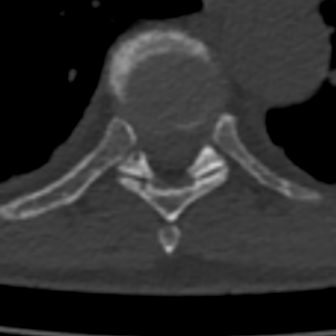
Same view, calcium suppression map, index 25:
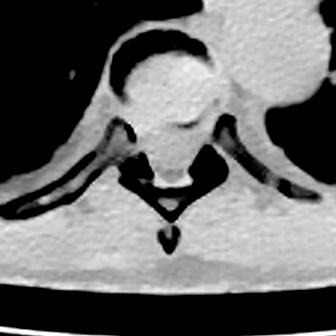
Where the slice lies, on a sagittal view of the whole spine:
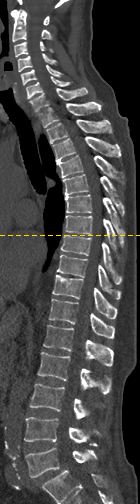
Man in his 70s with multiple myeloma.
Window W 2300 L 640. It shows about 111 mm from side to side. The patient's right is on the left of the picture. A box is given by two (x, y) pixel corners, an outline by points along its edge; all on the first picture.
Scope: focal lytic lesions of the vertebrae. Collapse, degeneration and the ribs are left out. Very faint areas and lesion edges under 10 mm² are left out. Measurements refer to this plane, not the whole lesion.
First image: axial CT slice, enlarged on the vertebra, conventional image; non-contrast, dual-layer spectral CT.
The slice cuts parts of T6, T7 and T8.
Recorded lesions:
No lytic lesion was outlined on this cut.